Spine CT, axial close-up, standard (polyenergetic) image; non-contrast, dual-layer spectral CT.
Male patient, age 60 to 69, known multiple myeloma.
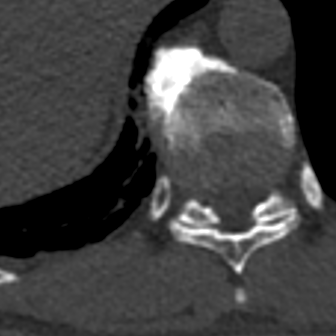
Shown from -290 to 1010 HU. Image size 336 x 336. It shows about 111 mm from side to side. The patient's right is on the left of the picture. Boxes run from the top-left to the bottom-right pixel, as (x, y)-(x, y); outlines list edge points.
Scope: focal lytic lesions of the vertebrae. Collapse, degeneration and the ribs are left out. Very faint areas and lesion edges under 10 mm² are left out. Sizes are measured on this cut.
The slice lies in the thoracic spine.
Recorded lesions:
No lytic lesion was outlined on this cut.